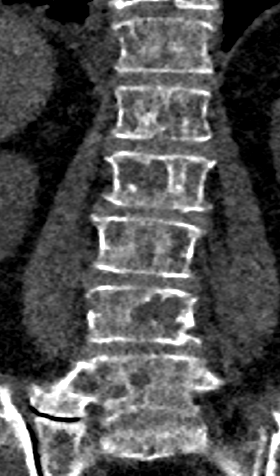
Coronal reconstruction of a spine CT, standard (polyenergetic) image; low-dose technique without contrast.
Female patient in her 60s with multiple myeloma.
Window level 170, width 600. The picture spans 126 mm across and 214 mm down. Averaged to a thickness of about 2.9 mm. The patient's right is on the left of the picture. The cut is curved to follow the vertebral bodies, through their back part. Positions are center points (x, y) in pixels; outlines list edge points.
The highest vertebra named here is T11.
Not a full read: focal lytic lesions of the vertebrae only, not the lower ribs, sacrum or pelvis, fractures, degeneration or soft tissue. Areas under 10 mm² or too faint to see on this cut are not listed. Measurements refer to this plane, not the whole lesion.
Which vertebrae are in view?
Vertebrae in view: T11 to L5.
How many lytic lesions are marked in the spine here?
Six focal osteolytic lesions.
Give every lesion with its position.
1.5 x 0.7 cm focal osteolytic lesion, in 2 parts (size of the first), outline (144, 21) (163, 21) (162, 26) (167, 29) (159, 32) (157, 30) (147, 29) (144, 33) (146, 36) (139, 37) (134, 32) (135, 30) (143, 29) (137, 27) (141, 26) and center (127, 40).
1.6 x 1.2 cm focal osteolytic lesion, in 4 parts (size of the first), center (169, 119), center (195, 114), center (130, 99) and center (130, 122).
2.4 x 1.6 cm focal osteolytic lesion, in 2 parts (size of the first), outline (124, 158) (132, 159) (145, 166) (150, 164) (152, 160) (161, 160) (167, 171) (166, 186) (161, 190) (154, 189) (151, 193) (139, 189) (133, 183) (127, 183) (123, 189) (117, 177) (119, 175) (118, 163) and center (193, 179).
1.7 x 0.9 cm focal osteolytic lesion, in 2 parts (size of the first), center (177, 243) and center (147, 254).
2.5 x 1.8 cm focal osteolytic lesion, at center (158, 314).
1.1 x 0.8 cm focal osteolytic lesion, in 4 parts (size of the first), center (87, 382), center (140, 378), center (118, 390) and center (102, 371).